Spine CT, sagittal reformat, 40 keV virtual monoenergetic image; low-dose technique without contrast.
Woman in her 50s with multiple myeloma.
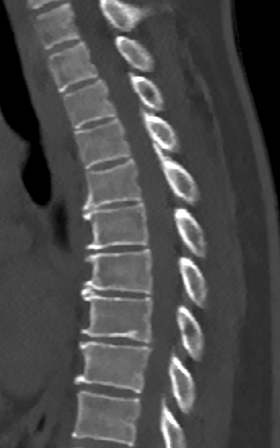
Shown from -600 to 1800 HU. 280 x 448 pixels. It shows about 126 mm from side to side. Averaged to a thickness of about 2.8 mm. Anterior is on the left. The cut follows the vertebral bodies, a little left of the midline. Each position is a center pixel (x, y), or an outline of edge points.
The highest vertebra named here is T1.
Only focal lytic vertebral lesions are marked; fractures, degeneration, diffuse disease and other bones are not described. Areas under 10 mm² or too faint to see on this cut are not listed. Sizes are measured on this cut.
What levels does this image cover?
The image shows T1 to T10.
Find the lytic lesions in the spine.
- 4 x 3 mm focal lytic lesion, at center (46, 38).
- 6 x 3 mm focal lytic lesion, at center (64, 78).
- 5 x 3 mm focal lytic lesion, at center (148, 93).